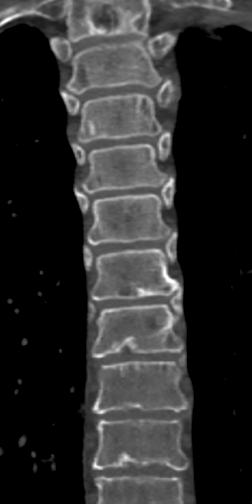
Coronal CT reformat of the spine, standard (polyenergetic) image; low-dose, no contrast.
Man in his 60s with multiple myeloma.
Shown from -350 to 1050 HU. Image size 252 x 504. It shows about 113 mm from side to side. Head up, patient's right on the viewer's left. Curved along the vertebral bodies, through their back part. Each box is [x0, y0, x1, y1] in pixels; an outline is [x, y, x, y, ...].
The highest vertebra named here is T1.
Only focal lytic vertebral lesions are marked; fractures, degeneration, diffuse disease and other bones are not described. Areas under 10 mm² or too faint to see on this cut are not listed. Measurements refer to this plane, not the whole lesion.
Levels shown: T1 to T10.
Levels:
T1: [66, 0, 150, 41]; T2: [68, 40, 160, 93]; T3: [79, 94, 160, 142]; T4: [83, 144, 165, 193]; T5: [88, 195, 169, 245]; T6: [92, 248, 178, 299]; T7: [92, 304, 181, 356]; T8: [93, 362, 186, 413]; T9: [92, 419, 187, 470]; T10: [94, 477, 182, 503]
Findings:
Focal osteolytic lesion, 11 by 9 mm, at [92, 5, 114, 27]; about 0 HU inside.
Focal osteolytic lesion, 5 by 3 mm, at [136, 17, 143, 27].
Focal osteolytic lesion, 8 by 4 mm, at [77, 66, 86, 82].
Focal osteolytic lesion, 5 by 3 mm, at [147, 319, 154, 328].
Focal osteolytic lesion, 5 by 4 mm, at [166, 387, 174, 397].